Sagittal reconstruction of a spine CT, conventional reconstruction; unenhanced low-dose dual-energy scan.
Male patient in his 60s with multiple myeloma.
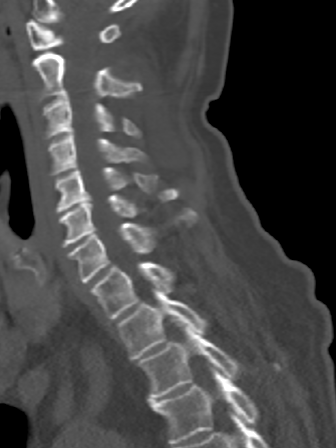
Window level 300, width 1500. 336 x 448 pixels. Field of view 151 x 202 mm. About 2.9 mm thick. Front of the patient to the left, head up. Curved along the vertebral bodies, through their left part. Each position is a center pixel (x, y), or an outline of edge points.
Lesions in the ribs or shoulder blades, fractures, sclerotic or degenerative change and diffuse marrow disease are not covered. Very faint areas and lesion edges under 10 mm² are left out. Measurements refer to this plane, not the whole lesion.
Levels shown: C1 to T5.
Spine lesions on this image:
- Focal lytic lesion, 0.6 x 0.5 cm, at center (106, 289).
- Focal lytic lesion, 0.5 x 0.4 cm, at center (112, 307).